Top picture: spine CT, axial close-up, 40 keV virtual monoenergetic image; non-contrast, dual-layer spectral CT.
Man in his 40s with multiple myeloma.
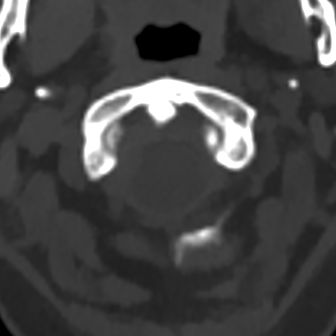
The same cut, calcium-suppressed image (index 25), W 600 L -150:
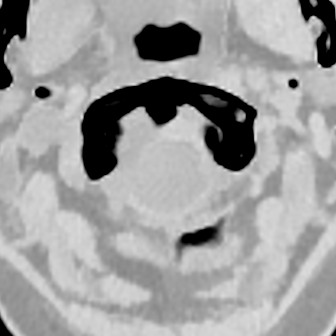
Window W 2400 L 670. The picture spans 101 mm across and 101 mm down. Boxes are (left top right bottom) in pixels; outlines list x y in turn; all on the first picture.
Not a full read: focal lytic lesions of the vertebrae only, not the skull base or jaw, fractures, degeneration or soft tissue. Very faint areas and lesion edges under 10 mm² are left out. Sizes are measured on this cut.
The slice cuts parts of C1 and C2.
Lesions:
No lytic lesion is recorded on this cut.